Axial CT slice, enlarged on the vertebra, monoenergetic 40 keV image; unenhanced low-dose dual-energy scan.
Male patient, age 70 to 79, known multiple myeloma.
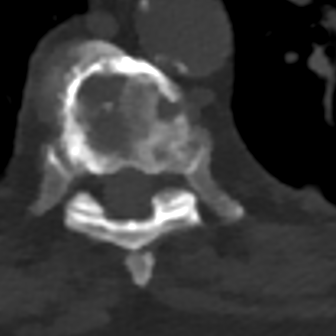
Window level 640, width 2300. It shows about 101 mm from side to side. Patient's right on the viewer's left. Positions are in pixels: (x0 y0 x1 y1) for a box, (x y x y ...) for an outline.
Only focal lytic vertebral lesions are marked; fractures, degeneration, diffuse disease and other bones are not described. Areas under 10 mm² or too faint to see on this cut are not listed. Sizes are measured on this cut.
Thoracic spine.
Vertebra: (61 44 200 250).
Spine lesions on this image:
Lytic lesion, 24 x 14 mm, at (78 76 127 150). Lytic lesion, 8 x 7 mm, at (158 96 180 121).
In all, two lytic lesions on this image. Largest: 24 x 14 mm.